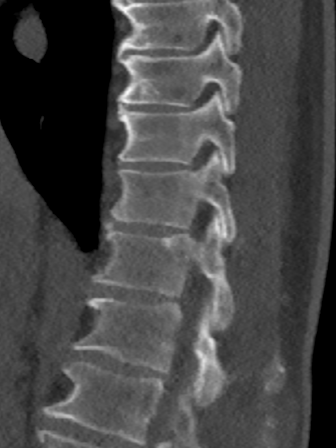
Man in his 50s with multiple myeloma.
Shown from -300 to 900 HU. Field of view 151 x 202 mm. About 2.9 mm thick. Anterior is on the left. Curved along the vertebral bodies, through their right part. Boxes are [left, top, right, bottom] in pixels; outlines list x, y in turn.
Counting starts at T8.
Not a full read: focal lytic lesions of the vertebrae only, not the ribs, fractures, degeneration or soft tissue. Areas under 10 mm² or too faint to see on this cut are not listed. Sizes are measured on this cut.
Sagittal CT reformat of the spine, monoenergetic 80 keV image; low-dose technique without contrast.
Vertebrae in view: T8 to L3.
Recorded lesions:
[{"label": "lytic lesion", "size": "12 x 6 mm", "location": "[152, 62, 177, 74]"},
{"label": "lytic lesion", "size": "5 x 4 mm", "location": "[172, 89, 182, 98]"},
{"label": "lytic lesion", "size": "10 x 8 mm", "location": "[155, 177, 176, 195]"}]